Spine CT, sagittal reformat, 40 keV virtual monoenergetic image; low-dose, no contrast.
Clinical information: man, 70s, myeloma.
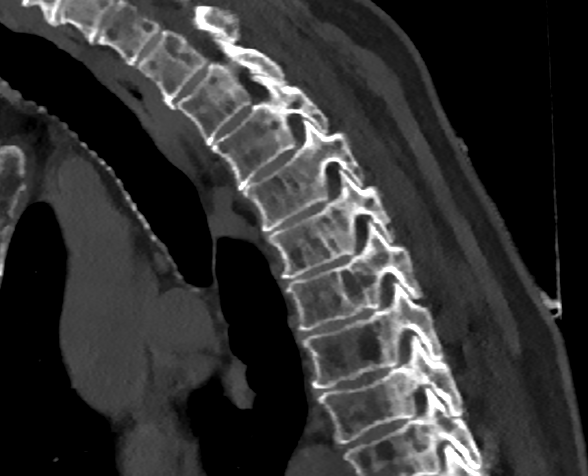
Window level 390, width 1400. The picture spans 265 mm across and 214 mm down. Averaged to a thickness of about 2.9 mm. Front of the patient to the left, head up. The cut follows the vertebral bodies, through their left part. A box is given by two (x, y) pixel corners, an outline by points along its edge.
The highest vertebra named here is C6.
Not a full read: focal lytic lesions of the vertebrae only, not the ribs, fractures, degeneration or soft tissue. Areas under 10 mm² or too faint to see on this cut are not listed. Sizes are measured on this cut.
Levels shown: C6 to T11.
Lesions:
5 x 4 mm osteolytic lesion, at (142, 23)-(151, 31). 15 x 7 mm osteolytic lesion, outline (169, 36) (175, 38) (179, 42) (175, 50) (178, 54) (187, 53) (190, 55) (189, 63) (181, 58) (173, 57) (167, 51) (165, 42). 10 x 5 mm osteolytic lesion, in 2 parts (size of the first), (196, 113)-(212, 130) and (226, 102)-(234, 112). Osteolytic lesion, 20 x 12 mm, outline (236, 134) (244, 135) (244, 140) (240, 142) (240, 146) (247, 155) (250, 153) (250, 150) (255, 150) (260, 155) (260, 159) (254, 161) (252, 167) (248, 167) (245, 164) (242, 156) (237, 153) (233, 147) (226, 152) (222, 152) (219, 147) (221, 142). 6 x 4 mm osteolytic lesion, at (254, 125)-(265, 135). 8 x 6 mm osteolytic lesion, in 2 parts (size of the first), (268, 177)-(286, 189) and (267, 196)-(277, 206). Osteolytic lesion, 10 x 6 mm, in 4 parts (size of the first), (289, 247)-(305, 267), (304, 232)-(322, 247), (332, 208)-(342, 215) and (339, 219)-(346, 230). 15 x 12 mm osteolytic lesion, in 3 parts (size of the first), (341, 271)-(372, 298), (302, 287)-(327, 321) and (330, 294)-(340, 308). Osteolytic lesion, 14 x 9 mm, at (324, 344)-(345, 372). 19 x 11 mm osteolytic lesion, at (357, 323)-(380, 362). 22 x 14 mm osteolytic lesion, outline (370, 391) (375, 394) (377, 401) (381, 404) (381, 412) (383, 415) (372, 422) (366, 423) (362, 423) (352, 418) (349, 421) (351, 430) (346, 431) (339, 421) (339, 414) (335, 410) (335, 406) (338, 405) (346, 408) (349, 412) (347, 417) (351, 418) (355, 412) (363, 412) (365, 410) (367, 407) (365, 401) (367, 399) (367, 394). Osteolytic lesion, partly shown, outline (382, 441) (388, 441) (396, 450) (396, 455) (392, 460) (392, 463) (398, 467) (398, 471) (393, 475) (367, 475) (364, 472) (365, 469) (361, 465) (358, 455) (365, 451) (370, 457) (370, 469) (374, 474) (378, 474) (389, 462) (378, 457) (376, 445). Osteolytic lesion, 11 x 6 mm, at (405, 427)-(421, 450).
Summary: 13 osteolytic lesions.